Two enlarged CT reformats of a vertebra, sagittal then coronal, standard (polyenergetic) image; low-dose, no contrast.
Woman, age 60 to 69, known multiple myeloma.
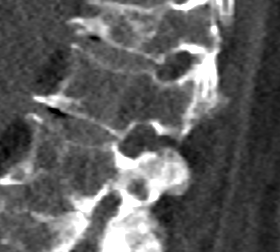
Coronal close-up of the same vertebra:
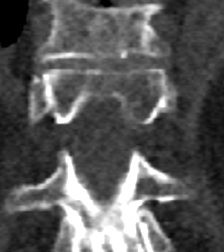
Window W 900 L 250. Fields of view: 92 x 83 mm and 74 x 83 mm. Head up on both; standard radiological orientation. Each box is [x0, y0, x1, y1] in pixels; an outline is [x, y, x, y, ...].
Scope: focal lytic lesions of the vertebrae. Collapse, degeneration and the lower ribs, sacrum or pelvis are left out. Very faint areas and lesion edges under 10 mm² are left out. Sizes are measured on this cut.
Thoracic and lumbar spine.
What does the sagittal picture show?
18 by 10 mm lytic lesion, in 2 parts (size of the first), outline [170, 13, 188, 21, 187, 24, 193, 27, 195, 32, 191, 33, 190, 37, 180, 36, 177, 43, 163, 52, 145, 52, 143, 46, 155, 36, 159, 25, 163, 23, 162, 20] and [113, 28, 131, 36]. 21 by 16 mm lytic lesion, at [118, 75, 178, 123].
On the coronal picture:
14 by 9 mm lytic lesion, at [127, 75, 155, 117].
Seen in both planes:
The lesion at [118, 75, 178, 123] (sagittal) is the one at [127, 75, 155, 117] (coronal): 20 mm front to back, 9 mm side to side, 16 mm tall.